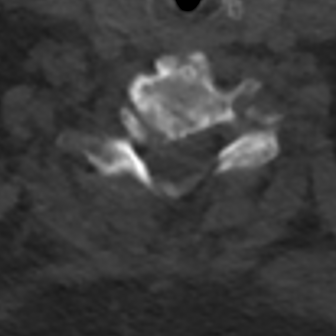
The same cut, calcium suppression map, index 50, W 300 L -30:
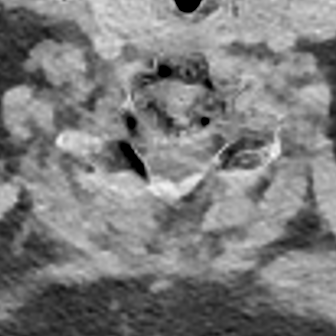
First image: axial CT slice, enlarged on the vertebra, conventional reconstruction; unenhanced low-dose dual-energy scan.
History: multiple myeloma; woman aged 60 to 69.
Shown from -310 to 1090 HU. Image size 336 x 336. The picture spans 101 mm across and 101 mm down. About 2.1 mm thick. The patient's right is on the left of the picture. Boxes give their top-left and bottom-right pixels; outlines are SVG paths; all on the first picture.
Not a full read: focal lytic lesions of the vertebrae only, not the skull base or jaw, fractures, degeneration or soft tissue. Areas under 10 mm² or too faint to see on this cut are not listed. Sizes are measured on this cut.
Cervical spine.
Findings:
No lytic lesion is recorded on this cut.